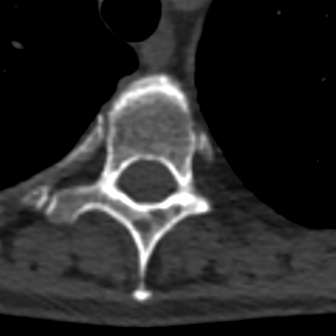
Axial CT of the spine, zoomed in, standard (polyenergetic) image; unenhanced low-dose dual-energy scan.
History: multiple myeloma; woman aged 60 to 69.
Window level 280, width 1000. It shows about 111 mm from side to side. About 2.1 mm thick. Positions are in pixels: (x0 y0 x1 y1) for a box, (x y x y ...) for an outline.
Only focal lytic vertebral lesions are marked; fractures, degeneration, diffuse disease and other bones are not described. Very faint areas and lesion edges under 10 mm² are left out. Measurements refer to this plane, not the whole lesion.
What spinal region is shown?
Thoracic spine.
The vertebra's cross-section is at (47 87 211 301).
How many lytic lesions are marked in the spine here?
No lytic lesion was outlined on this cut.